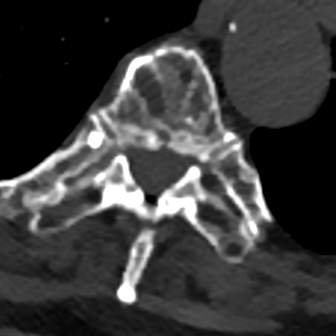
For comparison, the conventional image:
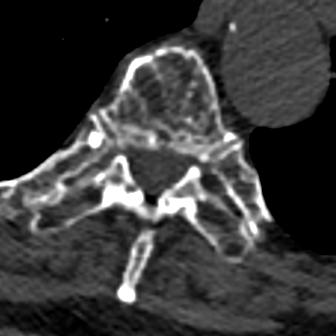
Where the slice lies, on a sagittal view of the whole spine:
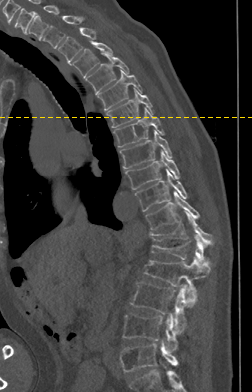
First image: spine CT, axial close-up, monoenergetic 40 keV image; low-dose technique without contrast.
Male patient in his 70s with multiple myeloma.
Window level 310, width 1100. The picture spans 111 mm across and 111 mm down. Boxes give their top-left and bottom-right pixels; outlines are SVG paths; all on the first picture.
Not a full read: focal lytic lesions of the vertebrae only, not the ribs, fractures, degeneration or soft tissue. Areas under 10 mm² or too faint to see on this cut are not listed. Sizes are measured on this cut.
The slice cuts parts of T6 and T7.
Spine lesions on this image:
17 x 7 mm lytic lesion, seen as 5 separate areas, of which the first was measured, outline M142 68L153 74V79L161 88L165 109L159 117L150 113L147 102L135 86V75Z, outline M175 53L181 57L193 75L187 84H183L178 70L165 60L166 56Z, outline M201 81L205 84L202 90L205 110L195 119L189 113L191 96Z, x1=117 y1=101 x2=137 y2=120 and x1=206 y1=113 x2=214 y2=132. Lytic lesion, 9 x 5 mm, outline M201 207L216 210L222 223L215 224L203 220L200 216Z.
Summary: two lytic lesions. Largest: 17 x 7 mm.